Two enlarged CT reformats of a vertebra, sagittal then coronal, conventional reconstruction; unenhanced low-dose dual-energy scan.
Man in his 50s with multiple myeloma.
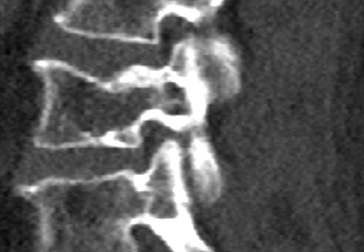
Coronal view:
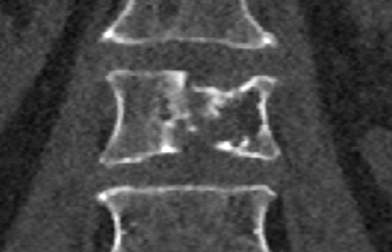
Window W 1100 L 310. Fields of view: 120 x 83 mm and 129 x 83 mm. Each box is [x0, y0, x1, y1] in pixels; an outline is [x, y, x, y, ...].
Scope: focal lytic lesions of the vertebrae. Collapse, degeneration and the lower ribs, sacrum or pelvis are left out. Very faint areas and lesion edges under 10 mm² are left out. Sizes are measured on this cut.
Lumbar spine.
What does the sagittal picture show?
28 x 17 mm osteolytic lesion, outline [71, 77, 84, 81, 98, 97, 124, 101, 130, 93, 138, 90, 145, 97, 129, 123, 82, 130, 67, 117, 64, 110, 62, 93, 69, 86]. 4 x 4 mm osteolytic lesion, at [167, 84, 178, 97]. Osteolytic lesion, 15 x 9 mm, in 3 parts (size of the first), [64, 184, 95, 224], [55, 229, 63, 245] and [55, 208, 63, 222].
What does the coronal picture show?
Osteolytic lesion, partly shown, at [159, 0, 177, 18]. 5 x 3 mm osteolytic lesion, at [124, 108, 134, 121]. 32 x 18 mm osteolytic lesion, outline [250, 91, 258, 93, 255, 140, 242, 135, 217, 140, 205, 148, 192, 148, 180, 145, 174, 138, 174, 129, 179, 120, 184, 120, 187, 132, 197, 132, 197, 126, 191, 119, 194, 113, 189, 107, 193, 94, 202, 95, 203, 103, 196, 111, 198, 114, 206, 119, 219, 119, 224, 107, 240, 105]. 9 x 6 mm osteolytic lesion, at [120, 209, 139, 235]. Osteolytic lesion, 6 x 5 mm, at [239, 218, 253, 235].
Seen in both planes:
The lesion at [62, 77, 145, 130] (sagittal) is the one at [174, 91, 258, 148] (coronal): 28 mm front to back, 28 mm side to side, 19 mm tall.